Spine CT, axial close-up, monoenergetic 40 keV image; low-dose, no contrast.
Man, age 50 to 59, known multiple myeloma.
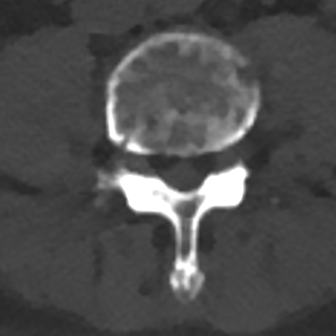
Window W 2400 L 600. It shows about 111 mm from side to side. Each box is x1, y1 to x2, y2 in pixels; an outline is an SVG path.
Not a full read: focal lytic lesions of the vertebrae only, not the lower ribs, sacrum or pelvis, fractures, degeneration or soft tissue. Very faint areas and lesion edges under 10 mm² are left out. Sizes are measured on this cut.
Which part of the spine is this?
The slice lies in the lumbar spine.
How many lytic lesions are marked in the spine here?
Two osteolytic lesions.
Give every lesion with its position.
- 21 x 8 mm osteolytic lesion, in 4 parts (size of the first), x1=144 y1=123 x2=206 y2=148, outline M151 71H165L169 74H176L177 78L158 81L153 87H143L125 104H119L116 88L123 82H136L139 77L146 78Z, x1=145 y1=114 x2=157 y2=129 and x1=236 y1=108 x2=244 y2=122.
- 6 x 6 mm osteolytic lesion, at x1=236 y1=65 x2=253 y2=83.